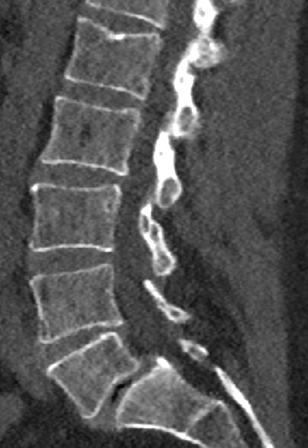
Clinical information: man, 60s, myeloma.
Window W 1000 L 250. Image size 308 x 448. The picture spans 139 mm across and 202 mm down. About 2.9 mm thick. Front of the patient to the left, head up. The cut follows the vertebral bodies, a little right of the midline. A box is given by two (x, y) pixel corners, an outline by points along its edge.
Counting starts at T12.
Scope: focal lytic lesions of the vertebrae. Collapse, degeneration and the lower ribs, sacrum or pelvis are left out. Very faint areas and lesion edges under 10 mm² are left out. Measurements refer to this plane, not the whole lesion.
Spine CT, sagittal reformat, conventional reconstruction; low-dose technique without contrast.
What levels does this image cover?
The image shows T12 to L5.
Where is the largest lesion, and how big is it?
Focal osteolytic lesion, 10 by 5 mm, at (80, 124)-(91, 144).
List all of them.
Focal osteolytic lesion, 10 by 5 mm, at (80, 124)-(91, 144).
Focal osteolytic lesion, 8 by 3 mm, at (40, 284)-(48, 300).